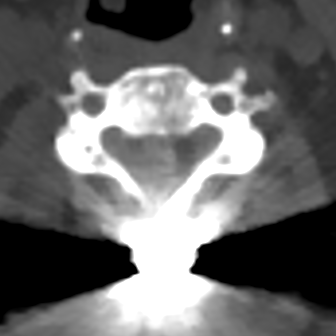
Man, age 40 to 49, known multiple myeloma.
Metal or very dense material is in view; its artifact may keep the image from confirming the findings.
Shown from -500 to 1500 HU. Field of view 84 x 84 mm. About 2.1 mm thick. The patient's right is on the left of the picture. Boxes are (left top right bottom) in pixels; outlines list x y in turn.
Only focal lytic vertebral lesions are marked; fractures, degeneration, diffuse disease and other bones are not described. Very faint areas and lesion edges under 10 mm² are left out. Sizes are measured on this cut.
Axial CT slice, enlarged on the vertebra, monoenergetic 40 keV image; low-dose, no contrast.
The slice lies in the cervical spine.
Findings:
No focal lytic lesion is marked on this image.